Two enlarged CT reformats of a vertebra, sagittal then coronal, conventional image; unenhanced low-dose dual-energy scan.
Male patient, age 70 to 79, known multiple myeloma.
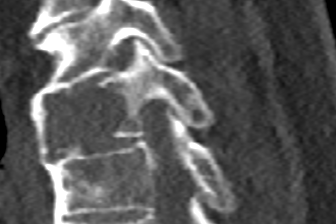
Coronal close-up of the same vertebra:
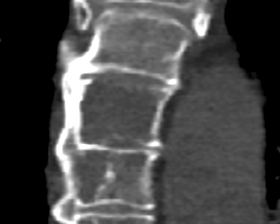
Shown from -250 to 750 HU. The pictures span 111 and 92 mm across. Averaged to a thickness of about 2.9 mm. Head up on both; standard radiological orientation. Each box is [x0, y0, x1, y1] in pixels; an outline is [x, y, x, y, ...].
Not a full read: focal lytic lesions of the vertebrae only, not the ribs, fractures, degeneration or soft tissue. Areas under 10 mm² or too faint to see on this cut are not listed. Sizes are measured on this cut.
Thoracic spine.
Centered on T5. Neighbors in view: T3, T4, T6 and T7.
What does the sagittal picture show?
Focal osteolytic lesion, 1.0 x 0.4 cm, at [75, 48, 98, 71].
Focal osteolytic lesion, 2.9 x 1.9 cm, outline [94, 88, 111, 88, 124, 100, 126, 117, 110, 132, 115, 140, 86, 145, 80, 142, 50, 145, 47, 140, 54, 124, 48, 113, 47, 98, 89, 92].
Focal osteolytic lesion, 1.1 x 0.8 cm, at [72, 160, 103, 183].
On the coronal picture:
- Focal osteolytic lesion, 0.7 x 0.4 cm, at [130, 19, 147, 34].
- Focal osteolytic lesion, 2.7 x 1.8 cm, outline [95, 83, 126, 84, 156, 97, 153, 120, 143, 139, 118, 133, 86, 136, 82, 132, 83, 102].
- Focal osteolytic lesion, 1.8 x 1.1 cm, at [75, 152, 107, 202].
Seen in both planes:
The lesion at [46, 88, 126, 145] (sagittal) is the one at [82, 83, 156, 139] (coronal): 27 mm front to back, 25 mm side to side, 19 mm tall.
Sagittal [72, 160, 103, 183] matches coronal [75, 152, 107, 202]; AP 10 mm, transverse 11 mm, craniocaudal 17 mm.